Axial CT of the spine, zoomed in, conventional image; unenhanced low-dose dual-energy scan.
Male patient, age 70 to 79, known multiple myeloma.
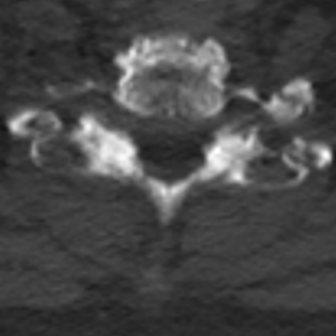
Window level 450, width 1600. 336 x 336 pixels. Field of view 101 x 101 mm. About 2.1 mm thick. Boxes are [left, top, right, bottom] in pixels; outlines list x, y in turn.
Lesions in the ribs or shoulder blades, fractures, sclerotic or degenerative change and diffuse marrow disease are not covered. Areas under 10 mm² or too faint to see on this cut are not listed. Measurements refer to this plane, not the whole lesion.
Cervical and thoracic spine.
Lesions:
| Label | Size on this cut | Position |
|---|---|---|
| osteolytic lesion | 10 mm | [149, 69, 181, 80] |